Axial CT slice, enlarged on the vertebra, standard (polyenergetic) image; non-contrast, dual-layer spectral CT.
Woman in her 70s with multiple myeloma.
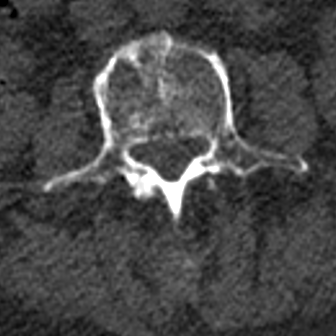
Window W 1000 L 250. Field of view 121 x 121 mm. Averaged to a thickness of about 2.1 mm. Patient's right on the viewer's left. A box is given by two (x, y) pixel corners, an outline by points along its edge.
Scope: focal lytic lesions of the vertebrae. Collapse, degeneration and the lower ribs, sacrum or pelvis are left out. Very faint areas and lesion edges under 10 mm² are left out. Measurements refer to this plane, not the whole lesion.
Region: lumbar spine.
Lesions:
- 1.3 x 0.8 cm focal osteolytic lesion, at (99, 142)-(123, 173); mean about 20 HU.
- 1.2 x 1.0 cm focal osteolytic lesion, at (109, 62)-(141, 92); mean about 30 HU.